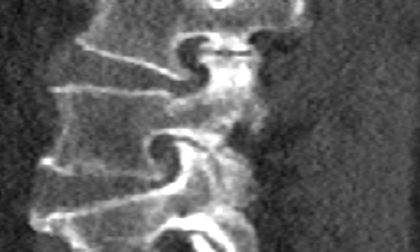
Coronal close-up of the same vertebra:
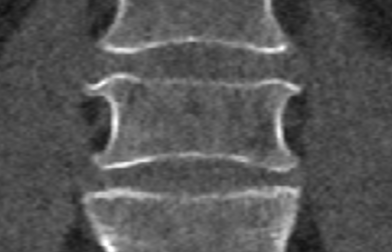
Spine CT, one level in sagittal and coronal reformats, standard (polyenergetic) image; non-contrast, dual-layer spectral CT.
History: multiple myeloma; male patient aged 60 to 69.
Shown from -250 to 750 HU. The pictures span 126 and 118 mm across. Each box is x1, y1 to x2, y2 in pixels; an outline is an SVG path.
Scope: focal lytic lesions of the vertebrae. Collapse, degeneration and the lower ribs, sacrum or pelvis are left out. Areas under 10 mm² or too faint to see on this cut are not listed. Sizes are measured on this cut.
The pictures show the lumbar spine.
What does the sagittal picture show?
14 mm osteolytic lesion, at x1=90 y1=137 x2=137 y2=157.
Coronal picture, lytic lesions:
- 9 mm osteolytic lesion, at x1=244 y1=128 x2=273 y2=149.
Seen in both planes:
The lesion at x1=90 y1=137 x2=137 y2=157 (sagittal) is the one at x1=244 y1=128 x2=273 y2=149 (coronal): 14 mm front to back, 9 mm side to side, 6 mm tall.